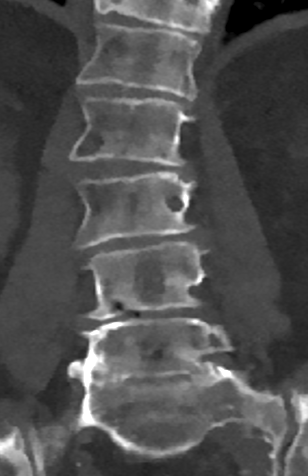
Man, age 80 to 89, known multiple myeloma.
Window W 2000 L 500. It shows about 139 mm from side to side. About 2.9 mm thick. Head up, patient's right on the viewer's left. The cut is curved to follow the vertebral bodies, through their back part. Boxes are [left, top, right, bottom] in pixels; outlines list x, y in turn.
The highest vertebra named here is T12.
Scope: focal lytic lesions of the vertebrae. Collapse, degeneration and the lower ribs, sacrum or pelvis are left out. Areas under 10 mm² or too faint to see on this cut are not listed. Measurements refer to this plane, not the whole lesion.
Coronal reconstruction of a spine CT, monoenergetic 40 keV image; low-dose, no contrast.
Vertebrae in view: T12 to L5.
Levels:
T12: [96, 0, 212, 31]
L1: [76, 25, 199, 98]
L2: [70, 97, 188, 165]
L3: [76, 173, 193, 247]
L4: [87, 242, 203, 319]
L5: [70, 318, 231, 379]
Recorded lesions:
| Label | Size on this cut | Position |
|---|---|---|
| focal lytic lesion | 9 x 7 mm | [107, 36, 126, 54] |
| focal lytic lesion | 15 x 9 mm | seen as 2 separate areas, of which the first was measured, [76, 129, 103, 156] and [96, 116, 105, 124] |
| focal lytic lesion | 11 x 7 mm | [89, 191, 103, 214] |
| focal lytic lesion | 8 x 7 mm | [165, 195, 181, 211] |
| focal lytic lesion | 4 x 3 mm | [113, 302, 121, 309] |
| focal lytic lesion | 7 x 5 mm | [150, 349, 162, 360] |